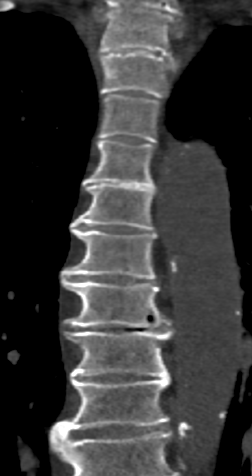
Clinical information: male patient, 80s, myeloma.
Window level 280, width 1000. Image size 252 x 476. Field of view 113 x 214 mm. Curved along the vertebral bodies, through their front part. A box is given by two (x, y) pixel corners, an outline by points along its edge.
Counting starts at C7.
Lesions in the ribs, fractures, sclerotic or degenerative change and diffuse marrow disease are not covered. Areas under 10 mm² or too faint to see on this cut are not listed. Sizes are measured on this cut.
Coronal reconstruction of a spine CT, conventional reconstruction; unenhanced low-dose dual-energy scan.
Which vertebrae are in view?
Levels shown: C7 to T10.
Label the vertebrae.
C7: (107, 0)-(180, 13); T1: (100, 7)-(173, 55); T2: (101, 52)-(168, 97); T3: (100, 95)-(158, 141); T4: (85, 141)-(154, 187); T5: (74, 183)-(154, 229); T6: (62, 230)-(156, 278); T7: (62, 281)-(163, 326); T8: (66, 332)-(171, 377); T9: (52, 378)-(169, 434); T10: (50, 433)-(177, 475)
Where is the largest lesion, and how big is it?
6 by 4 mm focal osteolytic lesion, at (124, 454)-(132, 467).
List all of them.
5 by 3 mm focal osteolytic lesion, at (146, 312)-(154, 322).
6 by 4 mm focal osteolytic lesion, at (124, 454)-(132, 467).